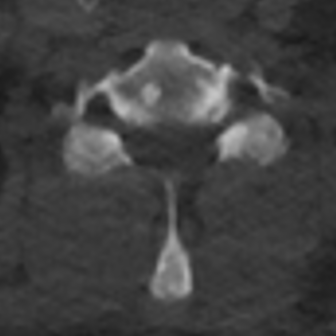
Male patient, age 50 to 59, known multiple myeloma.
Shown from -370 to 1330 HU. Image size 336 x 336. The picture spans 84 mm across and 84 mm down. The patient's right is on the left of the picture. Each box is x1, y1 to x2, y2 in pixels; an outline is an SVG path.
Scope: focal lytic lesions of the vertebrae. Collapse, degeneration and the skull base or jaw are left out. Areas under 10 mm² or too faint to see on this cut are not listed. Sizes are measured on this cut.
Axial CT of the spine, zoomed in, standard (polyenergetic) image; non-contrast, dual-layer spectral CT.
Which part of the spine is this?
Region: cervical spine.
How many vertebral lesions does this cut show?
One osteolytic lesion.
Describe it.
7 x 6 mm osteolytic lesion, at x1=161 y1=72 x2=183 y2=98.